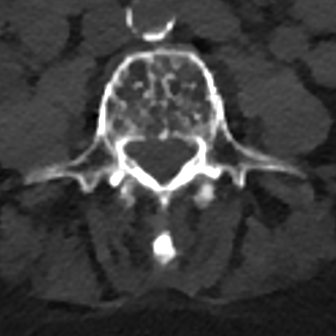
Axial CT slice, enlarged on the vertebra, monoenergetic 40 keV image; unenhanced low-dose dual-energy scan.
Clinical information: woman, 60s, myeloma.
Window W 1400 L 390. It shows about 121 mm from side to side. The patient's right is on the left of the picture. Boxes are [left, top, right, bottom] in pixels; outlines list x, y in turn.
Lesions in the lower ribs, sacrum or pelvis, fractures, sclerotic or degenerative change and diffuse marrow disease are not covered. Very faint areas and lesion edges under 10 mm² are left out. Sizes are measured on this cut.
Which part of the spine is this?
Lumbar spine.
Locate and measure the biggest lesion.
Osteolytic lesion, 2.8 x 1.3 cm, seen as 3 separate areas, of which the first was measured, outline [164, 57, 176, 70, 187, 63, 201, 71, 204, 77, 204, 98, 210, 103, 210, 111, 206, 121, 203, 121, 196, 102, 192, 102, 189, 97, 180, 93, 173, 94, 170, 91, 170, 83, 175, 74, 165, 72, 162, 64], outline [157, 72, 161, 75, 163, 88, 163, 96, 158, 104, 165, 106, 168, 101, 173, 101, 179, 107, 172, 112, 172, 115, 180, 121, 182, 129, 173, 130, 163, 127, 157, 135, 147, 135, 145, 132, 146, 125, 153, 121, 148, 110, 156, 104, 154, 82] and outline [136, 60, 141, 60, 147, 69, 149, 86, 142, 93, 142, 100, 146, 101, 147, 104, 144, 105, 142, 100, 138, 100, 132, 108, 128, 108, 126, 101, 116, 94, 116, 88, 128, 76, 129, 64].
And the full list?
- Osteolytic lesion, 2.8 x 1.3 cm, seen as 3 separate areas, of which the first was measured, outline [164, 57, 176, 70, 187, 63, 201, 71, 204, 77, 204, 98, 210, 103, 210, 111, 206, 121, 203, 121, 196, 102, 192, 102, 189, 97, 180, 93, 173, 94, 170, 91, 170, 83, 175, 74, 165, 72, 162, 64], outline [157, 72, 161, 75, 163, 88, 163, 96, 158, 104, 165, 106, 168, 101, 173, 101, 179, 107, 172, 112, 172, 115, 180, 121, 182, 129, 173, 130, 163, 127, 157, 135, 147, 135, 145, 132, 146, 125, 153, 121, 148, 110, 156, 104, 154, 82] and outline [136, 60, 141, 60, 147, 69, 149, 86, 142, 93, 142, 100, 146, 101, 147, 104, 144, 105, 142, 100, 138, 100, 132, 108, 128, 108, 126, 101, 116, 94, 116, 88, 128, 76, 129, 64].
- Osteolytic lesion, 1.1 x 0.8 cm, outline [219, 139, 228, 142, 234, 148, 237, 154, 237, 160, 234, 164, 220, 162, 214, 156, 213, 149].